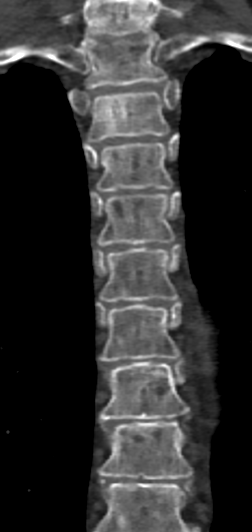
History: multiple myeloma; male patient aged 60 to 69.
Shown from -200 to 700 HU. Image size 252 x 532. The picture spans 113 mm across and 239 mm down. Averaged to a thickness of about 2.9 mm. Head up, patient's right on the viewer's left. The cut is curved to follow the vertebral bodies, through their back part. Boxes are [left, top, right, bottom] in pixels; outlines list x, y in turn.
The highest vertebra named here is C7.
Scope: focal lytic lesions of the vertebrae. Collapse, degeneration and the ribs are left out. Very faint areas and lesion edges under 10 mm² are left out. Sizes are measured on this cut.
Spine CT, coronal reformat, standard (polyenergetic) image; low-dose, no contrast.
The image shows C7 to T9.
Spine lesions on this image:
- 1.2 x 0.7 cm osteolytic lesion, at [93, 44, 119, 59].
- 0.7 x 0.4 cm osteolytic lesion, at [131, 46, 146, 55].
- 0.6 x 0.4 cm osteolytic lesion, at [144, 96, 156, 104].
- 0.9 x 0.4 cm osteolytic lesion, at [131, 149, 139, 168].
- 0.5 x 0.3 cm osteolytic lesion, at [160, 174, 167, 184].
- 0.5 x 0.3 cm osteolytic lesion, at [105, 228, 112, 238].
- 0.7 x 0.4 cm osteolytic lesion, at [113, 201, 122, 216].
- 0.4 x 0.3 cm osteolytic lesion, at [164, 341, 170, 350].
- 0.8 x 0.7 cm osteolytic lesion, at [153, 380, 167, 394].
- 0.4 x 0.3 cm osteolytic lesion, at [134, 435, 141, 442].
- 0.5 x 0.3 cm osteolytic lesion, at [155, 429, 161, 438].